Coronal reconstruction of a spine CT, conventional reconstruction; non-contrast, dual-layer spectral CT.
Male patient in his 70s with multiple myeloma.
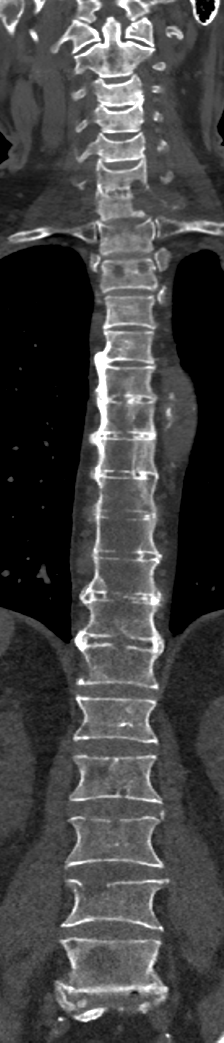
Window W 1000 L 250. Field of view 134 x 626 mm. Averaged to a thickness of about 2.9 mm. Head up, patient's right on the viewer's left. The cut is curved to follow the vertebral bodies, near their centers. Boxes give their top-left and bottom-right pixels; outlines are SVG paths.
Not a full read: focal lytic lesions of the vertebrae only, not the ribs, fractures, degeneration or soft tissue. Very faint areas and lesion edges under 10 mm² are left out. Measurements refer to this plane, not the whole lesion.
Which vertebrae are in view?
Vertebrae in view: C1 to L5.
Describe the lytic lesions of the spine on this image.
- Osteolytic lesion, 0.5 x 0.3 cm, at x1=82 y1=60 x2=89 y2=64.
- Osteolytic lesion, 0.7 x 0.5 cm, at x1=107 y1=57 x2=116 y2=68.
- Osteolytic lesion, 2.0 x 1.3 cm, at x1=131 y1=180 x2=154 y2=210.
- Osteolytic lesion, 0.7 x 0.6 cm, at x1=113 y1=265 x2=122 y2=276.
- Osteolytic lesion, 0.7 x 0.6 cm, at x1=138 y1=262 x2=147 y2=271.
- Osteolytic lesion, 1.0 x 0.7 cm, seen as 2 separate areas, of which the first was measured, x1=109 y1=383 x2=124 y2=394 and x1=115 y1=370 x2=129 y2=377.
- Osteolytic lesion, 1.4 x 1.1 cm, seen as 2 separate areas, of which the first was measured, x1=111 y1=408 x2=131 y2=431 and x1=134 y1=411 x2=147 y2=427.
- Osteolytic lesion, 2.1 x 1.5 cm, at x1=107 y1=440 x2=132 y2=470.
- Osteolytic lesion, 2.2 x 2.0 cm, outline M108 479L125 480L124 485L126 490L132 492L135 491V496L132 497L134 501L133 506L130 508L127 507L121 511H112L108 508L102 507L104 502L110 499L104 490Z.
- Osteolytic lesion, 0.6 x 0.3 cm, at x1=143 y1=506 x2=150 y2=511.
- Osteolytic lesion, 2.7 x 2.0 cm, outline M104 519H125L137 522L138 525L140 523L141 525L138 527L142 532L138 536L140 541L138 545L127 551L104 548L100 531V522Z.
- Osteolytic lesion, 2.6 x 1.9 cm, outline M104 560L130 562L135 567H138L140 572L134 578L137 587L134 590L125 592L108 589L100 572V565Z.
- Osteolytic lesion, 2.8 x 1.2 cm, at x1=99 y1=600 x2=143 y2=620.
- Osteolytic lesion, 0.9 x 0.3 cm, at x1=83 y1=666 x2=88 y2=680.
- Osteolytic lesion, 0.4 x 0.3 cm, at x1=83 y1=726 x2=88 y2=731.
- Osteolytic lesion, 1.5 x 0.8 cm, at x1=86 y1=765 x2=108 y2=779.
- Osteolytic lesion, 0.6 x 0.3 cm, at x1=108 y1=789 x2=116 y2=794.
- Osteolytic lesion, 1.7 x 0.7 cm, at x1=78 y1=885 x2=105 y2=896.
- Osteolytic lesion, 0.6 x 0.5 cm, at x1=60 y1=974 x2=68 y2=982.
- Osteolytic lesion, 0.5 x 0.4 cm, at x1=69 y1=941 x2=75 y2=947.
- Osteolytic lesion, 2.4 x 1.7 cm, outline M100 946H105L119 961L115 963L116 967L113 966L109 969L110 971L102 973L98 976H93L96 971L91 968H82L80 963L86 955L90 953V950Z.